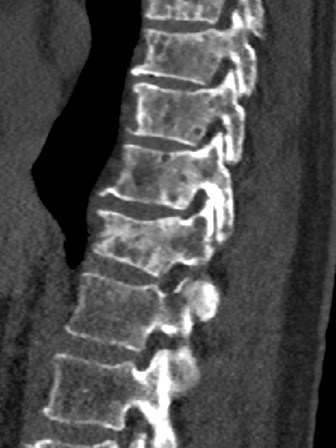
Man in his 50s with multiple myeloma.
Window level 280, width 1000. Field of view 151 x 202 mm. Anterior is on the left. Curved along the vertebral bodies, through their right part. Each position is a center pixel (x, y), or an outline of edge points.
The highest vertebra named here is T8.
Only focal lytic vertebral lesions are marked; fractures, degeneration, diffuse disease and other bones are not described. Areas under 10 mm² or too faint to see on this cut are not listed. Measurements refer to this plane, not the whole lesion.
Sagittal reconstruction of a spine CT, standard (polyenergetic) image; low-dose, no contrast.
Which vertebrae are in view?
The image shows T8 to L3.
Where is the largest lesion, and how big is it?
Osteolytic lesion, 21 by 11 mm, outline (143, 153) (155, 157) (149, 165) (154, 172) (156, 187) (158, 189) (158, 194) (154, 198) (151, 198) (147, 193) (144, 196) (140, 196) (142, 192) (138, 189) (133, 179) (133, 170) (138, 164) (138, 158).
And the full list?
Osteolytic lesion, 8 by 4 mm, seen as 2 separate areas, of which the first was measured, center (159, 45) and center (170, 53).
Osteolytic lesion, 6 by 3 mm, at center (132, 124).
Osteolytic lesion, 10 by 4 mm, seen as 2 separate areas, of which the first was measured, center (168, 123) and center (156, 104).
Osteolytic lesion, 21 by 11 mm, outline (143, 153) (155, 157) (149, 165) (154, 172) (156, 187) (158, 189) (158, 194) (154, 198) (151, 198) (147, 193) (144, 196) (140, 196) (142, 192) (138, 189) (133, 179) (133, 170) (138, 164) (138, 158).
Osteolytic lesion, 12 by 7 mm, at center (126, 250).
Osteolytic lesion, 16 by 10 mm, outline (190, 233) (199, 233) (202, 236) (199, 243) (202, 249) (201, 254) (194, 254) (182, 246) (172, 247) (170, 242) (173, 239) (186, 237).
Osteolytic lesion, 9 by 8 mm, at center (175, 303).
Osteolytic lesion, 9 by 5 mm, at center (67, 402).
Osteolytic lesion, 12 by 9 mm, outline (106, 376) (112, 376) (113, 383) (116, 386) (110, 398) (101, 399) (94, 396) (92, 389) (103, 388) (105, 386) (103, 380).